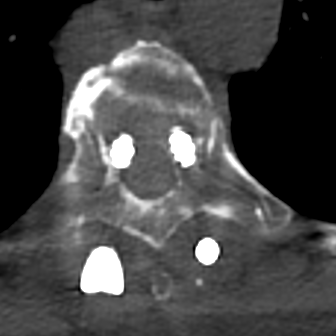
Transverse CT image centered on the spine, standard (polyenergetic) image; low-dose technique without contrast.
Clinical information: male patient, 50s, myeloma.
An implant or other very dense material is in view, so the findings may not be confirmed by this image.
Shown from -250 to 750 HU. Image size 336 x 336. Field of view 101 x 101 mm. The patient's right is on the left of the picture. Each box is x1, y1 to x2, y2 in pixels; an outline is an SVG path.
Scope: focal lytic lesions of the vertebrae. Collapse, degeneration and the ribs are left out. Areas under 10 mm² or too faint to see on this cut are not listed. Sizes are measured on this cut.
Region: thoracic spine.
The slice cuts parts of T4 and T5.
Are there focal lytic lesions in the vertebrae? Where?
No lytic lesion is recorded on this cut.